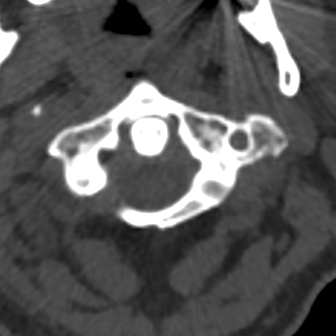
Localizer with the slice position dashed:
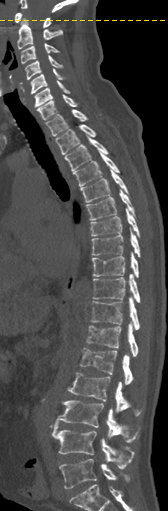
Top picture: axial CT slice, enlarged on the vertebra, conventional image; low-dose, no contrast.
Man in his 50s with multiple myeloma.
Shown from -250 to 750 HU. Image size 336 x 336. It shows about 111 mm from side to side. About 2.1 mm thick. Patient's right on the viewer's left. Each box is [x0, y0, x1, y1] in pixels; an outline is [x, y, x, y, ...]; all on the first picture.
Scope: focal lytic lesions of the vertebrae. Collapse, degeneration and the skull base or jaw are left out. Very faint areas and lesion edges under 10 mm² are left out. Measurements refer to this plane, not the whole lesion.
Levels in the slice: C1 and C2.
Lesions:
No lytic lesion is recorded on this cut.